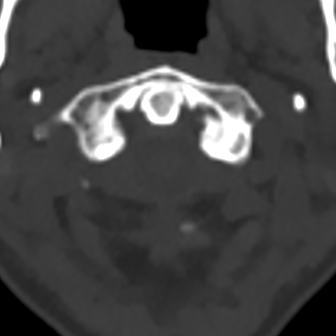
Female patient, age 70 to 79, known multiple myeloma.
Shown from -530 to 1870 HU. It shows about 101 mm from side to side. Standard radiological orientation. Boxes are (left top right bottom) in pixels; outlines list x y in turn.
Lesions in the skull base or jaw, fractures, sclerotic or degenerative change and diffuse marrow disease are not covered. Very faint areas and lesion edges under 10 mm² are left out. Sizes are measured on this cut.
Transverse CT image centered on the spine, virtual monoenergetic reconstruction at 40 keV; unenhanced low-dose dual-energy scan.
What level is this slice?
Levels in the slice: C1 and C2.
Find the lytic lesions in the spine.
No focal lytic lesion is marked on this image.